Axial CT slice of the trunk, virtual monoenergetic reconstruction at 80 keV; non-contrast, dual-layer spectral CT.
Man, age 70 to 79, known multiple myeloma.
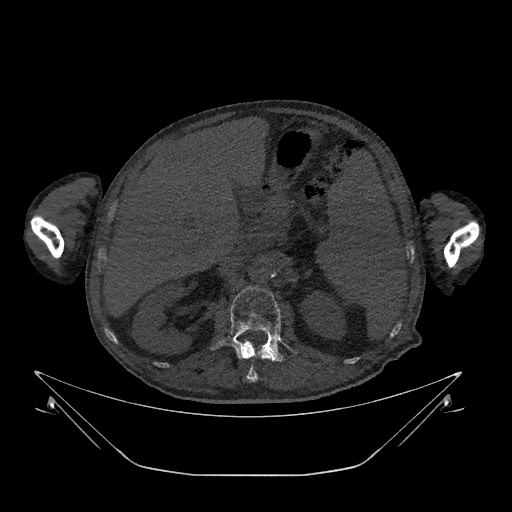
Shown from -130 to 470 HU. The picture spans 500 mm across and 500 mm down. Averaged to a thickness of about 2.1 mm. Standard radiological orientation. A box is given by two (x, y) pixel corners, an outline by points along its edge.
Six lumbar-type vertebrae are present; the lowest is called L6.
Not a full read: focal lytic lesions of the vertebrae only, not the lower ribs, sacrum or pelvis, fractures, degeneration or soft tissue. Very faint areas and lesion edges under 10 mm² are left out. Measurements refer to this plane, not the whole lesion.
Lumbar spine.
Lesions:
| Label | Size on this cut | Position |
|---|---|---|
| focal osteolytic lesion | 1.0 x 0.4 cm | (231, 328)-(236, 337) |
| focal osteolytic lesion | 1.4 x 0.8 cm | (235, 313)-(248, 321) |
| focal osteolytic lesion | 0.9 x 0.6 cm | (257, 292)-(265, 297) |
| focal osteolytic lesion | 1.6 x 1.0 cm | (263, 314)-(277, 326) |